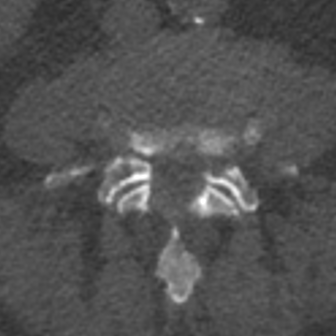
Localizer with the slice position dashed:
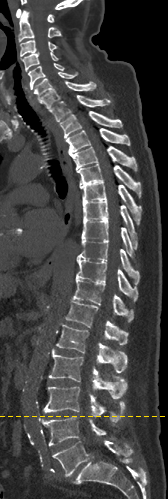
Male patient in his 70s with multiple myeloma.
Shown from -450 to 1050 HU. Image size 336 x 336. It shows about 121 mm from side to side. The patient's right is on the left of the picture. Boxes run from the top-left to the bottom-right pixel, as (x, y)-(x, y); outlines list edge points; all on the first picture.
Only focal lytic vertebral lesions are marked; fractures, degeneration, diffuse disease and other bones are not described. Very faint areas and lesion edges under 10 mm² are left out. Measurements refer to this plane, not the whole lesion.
First image: transverse CT image centered on the spine, standard (polyenergetic) image; low-dose, no contrast.
The slice cuts parts of L3 and L4.
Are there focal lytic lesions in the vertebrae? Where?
No lytic lesion was outlined on this cut.